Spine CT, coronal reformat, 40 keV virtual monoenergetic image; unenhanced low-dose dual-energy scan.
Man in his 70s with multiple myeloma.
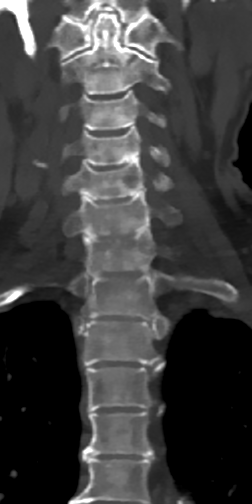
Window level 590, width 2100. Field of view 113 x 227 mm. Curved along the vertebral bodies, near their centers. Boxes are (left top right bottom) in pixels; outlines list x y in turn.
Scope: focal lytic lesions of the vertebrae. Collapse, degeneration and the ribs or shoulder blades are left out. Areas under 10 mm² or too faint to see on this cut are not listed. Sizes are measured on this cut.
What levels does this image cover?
The image shows C1 to T5.
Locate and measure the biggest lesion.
Focal osteolytic lesion, 11 mm, at (93 378 102 402).
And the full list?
- Focal osteolytic lesion, 6 mm, at (65 67 75 77).
- Focal osteolytic lesion, 7 mm, at (123 175 136 187).
- Focal osteolytic lesion, 11 mm, at (93 378 102 402).
- Focal osteolytic lesion, 8 mm, at (129 465 141 483).